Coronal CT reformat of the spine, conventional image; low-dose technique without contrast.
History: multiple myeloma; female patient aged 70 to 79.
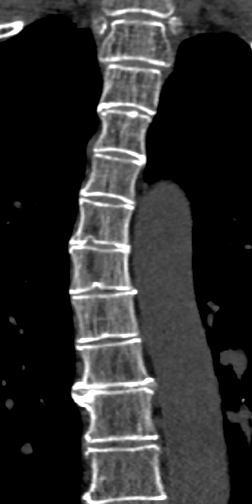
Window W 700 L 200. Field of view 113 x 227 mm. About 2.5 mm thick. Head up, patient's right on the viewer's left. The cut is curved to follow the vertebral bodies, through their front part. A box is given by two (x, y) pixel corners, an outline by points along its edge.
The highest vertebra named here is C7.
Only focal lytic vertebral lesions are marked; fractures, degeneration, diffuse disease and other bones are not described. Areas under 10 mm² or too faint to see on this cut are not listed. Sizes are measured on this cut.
The image shows C7 to T10.
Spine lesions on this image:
Lytic lesion, 5 x 3 mm, at (112, 41)-(118, 51). Lytic lesion, 14 x 6 mm, at (154, 30)-(167, 58). Lytic lesion, 6 x 4 mm, in 2 parts (size of the first), (121, 71)-(131, 80) and (136, 73)-(143, 83). Lytic lesion, 10 x 4 mm, at (112, 122)-(120, 143). Lytic lesion, 7 x 5 mm, at (84, 225)-(98, 236). 9 x 4 mm lytic lesion, at (86, 254)-(96, 273). Lytic lesion, 12 x 6 mm, at (95, 301)-(111, 327). Lytic lesion, 15 x 11 mm, at (110, 350)-(134, 378). 15 x 7 mm lytic lesion, at (104, 462)-(121, 491).
In all, nine lytic lesions on this image.